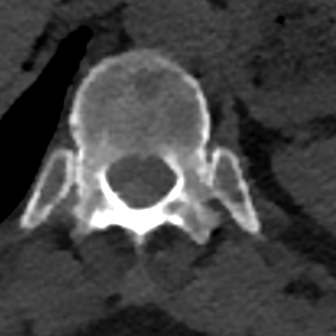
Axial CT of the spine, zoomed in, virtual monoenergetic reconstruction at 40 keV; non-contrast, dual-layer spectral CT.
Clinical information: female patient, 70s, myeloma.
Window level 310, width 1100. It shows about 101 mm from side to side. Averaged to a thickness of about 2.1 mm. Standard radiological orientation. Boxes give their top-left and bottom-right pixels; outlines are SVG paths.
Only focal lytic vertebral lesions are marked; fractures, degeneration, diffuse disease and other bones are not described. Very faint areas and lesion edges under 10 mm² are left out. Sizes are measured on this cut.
The slice lies in the thoracic spine.
This is T12.
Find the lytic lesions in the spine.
Focal osteolytic lesion, 10 x 6 mm, at x1=135 y1=68 x2=156 y2=96.
Total: one focal osteolytic lesion.